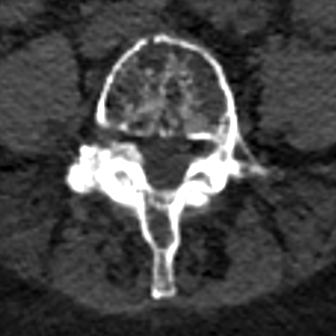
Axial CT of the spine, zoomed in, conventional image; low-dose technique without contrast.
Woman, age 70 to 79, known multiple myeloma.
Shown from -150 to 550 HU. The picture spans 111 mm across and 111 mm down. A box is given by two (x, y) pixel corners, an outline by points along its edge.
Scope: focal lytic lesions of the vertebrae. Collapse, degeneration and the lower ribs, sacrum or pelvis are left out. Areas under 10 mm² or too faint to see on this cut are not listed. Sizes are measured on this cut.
The slice lies in the lumbar spine.
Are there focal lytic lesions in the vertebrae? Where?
3.9 x 2.7 cm lytic lesion, seen as 5 separate areas, of which the first was measured, outline (149, 42) (197, 51) (211, 65) (218, 78) (218, 87) (224, 93) (224, 110) (217, 123) (208, 123) (207, 117) (199, 111) (200, 101) (192, 72) (173, 53) (168, 55) (164, 70) (136, 67) (141, 81) (138, 105) (125, 103) (117, 120) (107, 114) (107, 93) (113, 92) (116, 84) (136, 67) (137, 54), (166, 77)-(180, 117), (131, 117)-(147, 130), (151, 78)-(159, 94) and (160, 111)-(168, 126); attenuation near 10 HU. 1.2 x 0.7 cm lytic lesion, at (148, 210)-(170, 245); attenuation near 20 HU.
Total: two lytic lesions. Largest: 3.9 x 2.7 cm.